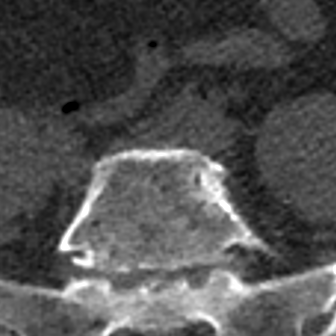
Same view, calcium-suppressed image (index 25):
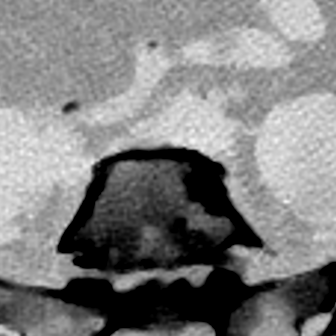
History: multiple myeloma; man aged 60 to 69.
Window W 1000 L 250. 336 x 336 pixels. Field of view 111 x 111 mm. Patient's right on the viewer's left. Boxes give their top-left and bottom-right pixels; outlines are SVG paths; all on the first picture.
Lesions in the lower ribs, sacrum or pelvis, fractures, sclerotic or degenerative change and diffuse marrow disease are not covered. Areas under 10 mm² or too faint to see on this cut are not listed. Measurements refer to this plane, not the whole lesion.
First image: spine CT, axial close-up, conventional image; low-dose technique without contrast.
Lumbar spine.
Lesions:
No focal lytic lesion is marked on this image.